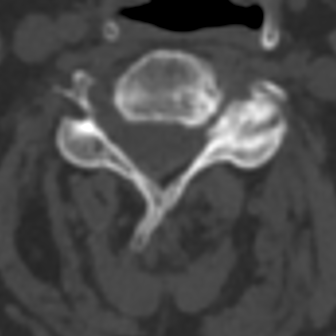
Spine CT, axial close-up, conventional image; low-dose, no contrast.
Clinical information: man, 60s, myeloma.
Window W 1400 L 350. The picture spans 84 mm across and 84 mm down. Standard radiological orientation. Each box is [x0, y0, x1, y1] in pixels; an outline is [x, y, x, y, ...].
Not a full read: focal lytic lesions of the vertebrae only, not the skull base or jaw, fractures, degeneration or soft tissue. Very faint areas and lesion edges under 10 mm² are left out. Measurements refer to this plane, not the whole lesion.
Region: cervical spine.
The vertebra's cross-section is at [56, 50, 285, 248].
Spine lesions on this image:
No lytic lesion was outlined on this cut.